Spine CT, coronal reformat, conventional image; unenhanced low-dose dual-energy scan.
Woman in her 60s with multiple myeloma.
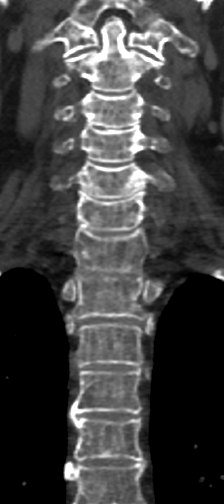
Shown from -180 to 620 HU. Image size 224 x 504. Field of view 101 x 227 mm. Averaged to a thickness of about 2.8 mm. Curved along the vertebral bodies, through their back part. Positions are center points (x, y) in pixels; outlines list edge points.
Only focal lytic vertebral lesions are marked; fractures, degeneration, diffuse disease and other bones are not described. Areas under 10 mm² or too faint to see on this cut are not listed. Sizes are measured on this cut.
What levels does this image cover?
The image shows C1 to T5.
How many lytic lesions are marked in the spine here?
Two focal lytic lesions.
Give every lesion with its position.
- Focal lytic lesion, 6 by 4 mm, at center (121, 248).
- Focal lytic lesion, 13 by 4 mm, at center (128, 439).